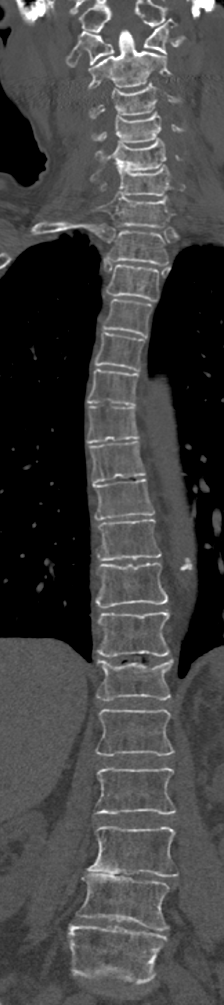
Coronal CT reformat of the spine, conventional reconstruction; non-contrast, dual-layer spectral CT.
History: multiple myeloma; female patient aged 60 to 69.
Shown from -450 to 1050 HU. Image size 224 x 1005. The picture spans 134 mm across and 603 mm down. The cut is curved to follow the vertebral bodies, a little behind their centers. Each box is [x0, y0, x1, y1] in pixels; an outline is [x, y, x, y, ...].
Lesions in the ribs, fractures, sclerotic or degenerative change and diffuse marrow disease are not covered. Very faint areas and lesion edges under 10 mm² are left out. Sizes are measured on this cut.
Levels shown: C1 to L5.
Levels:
C1: [65, 18, 184, 67]
C2: [88, 30, 171, 88]
C3: [89, 83, 179, 118]
C4: [92, 112, 182, 142]
C5: [94, 138, 180, 170]
C6: [90, 165, 185, 196]
C7: [96, 192, 173, 227]
T1: [108, 230, 168, 265]
T2: [107, 264, 159, 301]
T3: [102, 299, 151, 335]
T4: [94, 333, 143, 369]
T5: [87, 370, 137, 405]
T6: [87, 407, 138, 441]
T7: [90, 442, 144, 480]
T8: [94, 480, 154, 519]
T9: [98, 520, 159, 560]
T10: [95, 564, 166, 607]
T11: [98, 612, 169, 656]
T12: [95, 660, 173, 700]
L1: [95, 709, 173, 755]
L2: [95, 767, 175, 813]
L3: [87, 827, 176, 876]
L4: [76, 874, 168, 930]
L5: [68, 926, 166, 984]
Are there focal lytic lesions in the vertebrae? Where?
8 x 6 mm osteolytic lesion, at [138, 92, 150, 101]. 8 x 5 mm osteolytic lesion, at [148, 148, 158, 160]. 14 x 4 mm osteolytic lesion, at [102, 337, 111, 359]; about -10 HU inside. 10 x 4 mm osteolytic lesion, at [100, 407, 107, 422]. Osteolytic lesion, 19 x 7 mm, at [139, 568, 150, 598]; about 10 HU inside. 4 x 4 mm osteolytic lesion, at [104, 831, 110, 837]. Osteolytic lesion, 7 x 5 mm, at [102, 884, 111, 895]. Osteolytic lesion, 8 x 6 mm, at [90, 933, 100, 944].
Total: eight osteolytic lesions. The largest measures 19 x 7 mm.